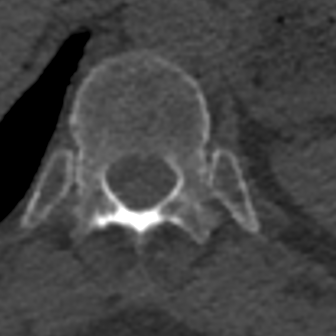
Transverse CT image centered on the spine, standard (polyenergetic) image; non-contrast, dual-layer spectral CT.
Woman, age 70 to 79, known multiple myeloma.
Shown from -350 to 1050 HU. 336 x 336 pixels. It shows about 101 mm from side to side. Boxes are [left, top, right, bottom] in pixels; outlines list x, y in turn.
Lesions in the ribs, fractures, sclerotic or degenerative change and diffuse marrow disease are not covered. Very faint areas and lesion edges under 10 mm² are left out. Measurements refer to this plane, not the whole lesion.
Thoracic spine.
Level: T12.
Findings:
- 10 mm focal lytic lesion, at [135, 68, 156, 96]; about 40 HU inside.